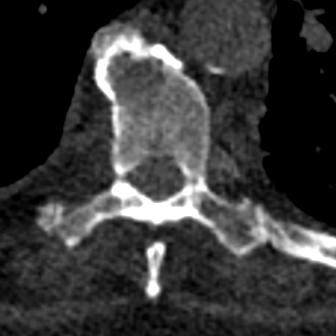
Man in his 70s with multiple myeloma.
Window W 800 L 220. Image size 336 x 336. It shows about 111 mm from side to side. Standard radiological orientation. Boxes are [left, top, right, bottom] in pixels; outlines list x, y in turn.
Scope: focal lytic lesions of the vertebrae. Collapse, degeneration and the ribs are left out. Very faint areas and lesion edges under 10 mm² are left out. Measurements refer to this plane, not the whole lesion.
Transverse CT image centered on the spine, conventional reconstruction; low-dose, no contrast.
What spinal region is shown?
Thoracic spine.
Levels in the slice: T7 and T8.
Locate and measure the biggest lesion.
19 by 13 mm lytic lesion, outline [123, 53, 128, 53, 132, 62, 149, 62, 161, 71, 164, 81, 150, 92, 143, 91, 131, 96, 116, 90, 113, 87, 110, 66]; attenuation near 50 HU.